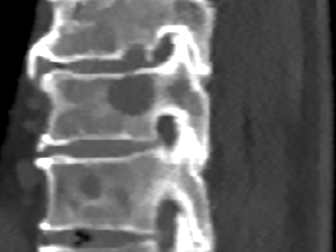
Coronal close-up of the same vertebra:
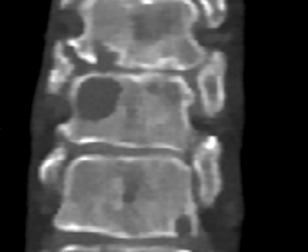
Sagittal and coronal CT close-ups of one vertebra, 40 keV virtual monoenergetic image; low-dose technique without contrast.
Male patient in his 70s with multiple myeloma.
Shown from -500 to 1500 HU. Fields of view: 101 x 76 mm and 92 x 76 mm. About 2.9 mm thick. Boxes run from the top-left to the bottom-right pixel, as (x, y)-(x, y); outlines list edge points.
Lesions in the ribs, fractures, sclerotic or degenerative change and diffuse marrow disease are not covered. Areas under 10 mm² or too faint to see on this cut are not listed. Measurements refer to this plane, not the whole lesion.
Thoracic spine.
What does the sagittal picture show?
[{"label": "focal osteolytic lesion", "size": "14 mm", "location": "outline (143, 75) (149, 76) (153, 89) (147, 107) (138, 115) (124, 113) (113, 107) (108, 99) (109, 83) (112, 80)"},
{"label": "focal osteolytic lesion", "size": "7 mm", "location": "outline (90, 174) (93, 174) (98, 182) (96, 197) (88, 196) (80, 188)"},
{"label": "focal osteolytic lesion", "size": "7 mm", "location": "(115, 188)-(128, 206)"}]
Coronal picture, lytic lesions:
[{"label": "focal osteolytic lesion", "size": "16 mm", "location": "outline (92, 78) (111, 78) (122, 89) (113, 112) (98, 119) (85, 119) (77, 114) (77, 91) (83, 83)"},
{"label": "focal osteolytic lesion", "size": "6 mm", "location": "(175, 215)-(190, 235)"}]
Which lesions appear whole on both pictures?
The lesion at (108, 75)-(153, 115) (sagittal) is the one at (77, 78)-(122, 119) (coronal): 14 mm front to back, 14 mm side to side, 12 mm tall.